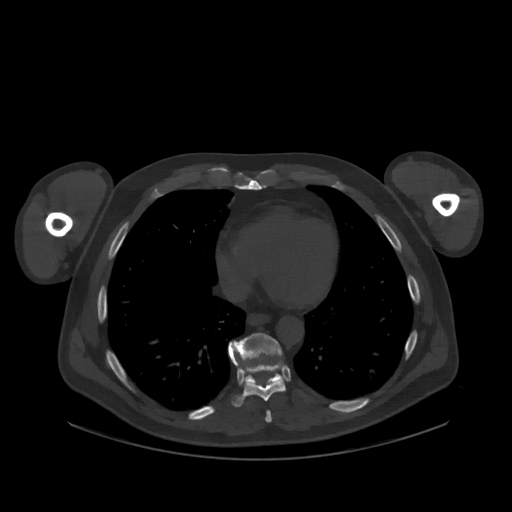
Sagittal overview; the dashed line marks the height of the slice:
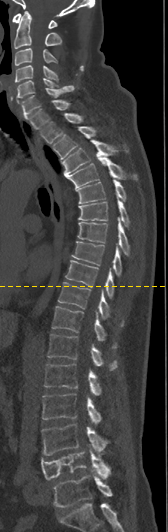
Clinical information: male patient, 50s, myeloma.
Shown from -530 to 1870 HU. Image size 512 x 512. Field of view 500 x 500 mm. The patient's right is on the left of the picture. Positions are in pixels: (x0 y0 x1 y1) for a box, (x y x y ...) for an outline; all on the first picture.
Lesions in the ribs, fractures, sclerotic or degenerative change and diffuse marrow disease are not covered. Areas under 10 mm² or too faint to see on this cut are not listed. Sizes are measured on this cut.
First image: CT, axial slice, full field of view, virtual monoenergetic reconstruction at 40 keV; low-dose, no contrast.
The slice cuts parts of T9 and T10.
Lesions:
No focal lytic lesion is marked on this image.